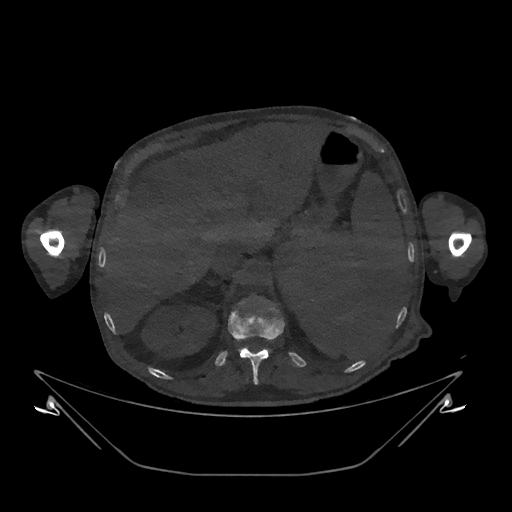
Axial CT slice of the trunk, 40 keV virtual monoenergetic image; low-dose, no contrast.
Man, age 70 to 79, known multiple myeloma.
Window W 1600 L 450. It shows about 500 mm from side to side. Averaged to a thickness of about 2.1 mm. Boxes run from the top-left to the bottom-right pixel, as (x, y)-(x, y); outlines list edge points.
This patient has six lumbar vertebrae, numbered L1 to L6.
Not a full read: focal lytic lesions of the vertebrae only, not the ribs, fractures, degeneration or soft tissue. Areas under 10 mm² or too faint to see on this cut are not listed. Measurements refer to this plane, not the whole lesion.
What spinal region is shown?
Region: thoracic spine.
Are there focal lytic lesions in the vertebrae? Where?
No lytic lesion was outlined on this cut.